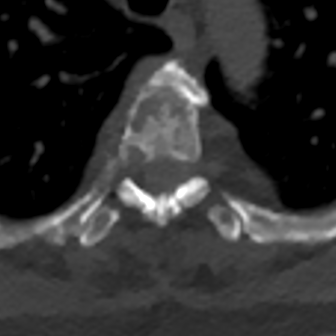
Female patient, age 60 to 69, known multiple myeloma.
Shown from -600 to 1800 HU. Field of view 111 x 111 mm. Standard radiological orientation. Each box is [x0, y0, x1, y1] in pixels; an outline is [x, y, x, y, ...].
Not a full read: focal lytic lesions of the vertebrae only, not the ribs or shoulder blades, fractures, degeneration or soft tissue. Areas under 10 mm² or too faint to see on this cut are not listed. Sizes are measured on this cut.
Axial CT slice, enlarged on the vertebra, monoenergetic 40 keV image; non-contrast, dual-layer spectral CT.
Thoracic spine.
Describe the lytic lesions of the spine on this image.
| Label | Size on this cut | Position |
|---|---|---|
| focal lytic lesion | 7 mm | [128, 145, 144, 162] |
| focal lytic lesion | 13 mm | outline [146, 98, 156, 98, 159, 101, 159, 111, 156, 116, 146, 115, 141, 129, 135, 132, 131, 128, 131, 122, 136, 117, 140, 104] |